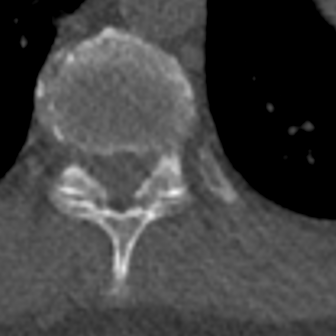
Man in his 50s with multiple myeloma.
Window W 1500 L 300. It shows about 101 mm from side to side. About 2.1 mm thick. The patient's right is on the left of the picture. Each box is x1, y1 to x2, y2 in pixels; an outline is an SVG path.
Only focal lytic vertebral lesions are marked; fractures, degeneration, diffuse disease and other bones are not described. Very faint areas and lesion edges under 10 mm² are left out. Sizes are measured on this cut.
Axial CT slice, enlarged on the vertebra, conventional image; non-contrast, dual-layer spectral CT.
The slice lies in the thoracic spine.
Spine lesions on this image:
No focal lytic lesion is marked on this image.